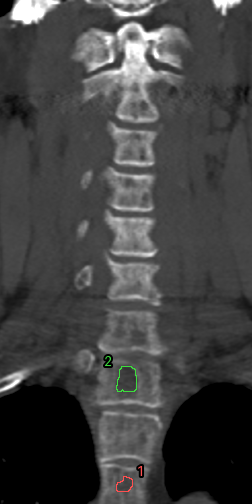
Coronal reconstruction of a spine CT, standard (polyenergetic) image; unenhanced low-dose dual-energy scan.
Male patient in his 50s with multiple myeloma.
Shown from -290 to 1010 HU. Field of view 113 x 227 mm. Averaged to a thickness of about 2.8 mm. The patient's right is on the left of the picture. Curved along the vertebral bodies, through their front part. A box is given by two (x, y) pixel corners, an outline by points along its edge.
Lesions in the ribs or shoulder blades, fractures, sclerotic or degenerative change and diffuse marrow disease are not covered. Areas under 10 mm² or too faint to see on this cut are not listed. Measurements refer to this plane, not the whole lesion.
Vertebrae in view: C1 to T3.
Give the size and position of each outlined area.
1. Lytic lesion, 8 by 5 mm, at (117, 477)-(131, 490).
2. Lytic lesion, 12 by 8 mm, at (117, 367)-(135, 390); mean about 20 HU.